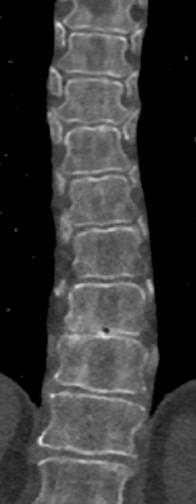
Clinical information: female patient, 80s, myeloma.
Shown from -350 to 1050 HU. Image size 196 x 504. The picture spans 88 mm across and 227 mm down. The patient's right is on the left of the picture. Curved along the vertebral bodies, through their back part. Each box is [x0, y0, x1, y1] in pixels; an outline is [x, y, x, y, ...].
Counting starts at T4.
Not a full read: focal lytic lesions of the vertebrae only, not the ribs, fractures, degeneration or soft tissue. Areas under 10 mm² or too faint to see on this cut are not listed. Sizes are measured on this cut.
Coronal CT reformat of the spine, standard (polyenergetic) image; low-dose, no contrast.
The image shows T4 to L1.
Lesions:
[{"label": "focal lytic lesion", "size": "partly shown", "location": "[79, 0, 109, 15]"}]